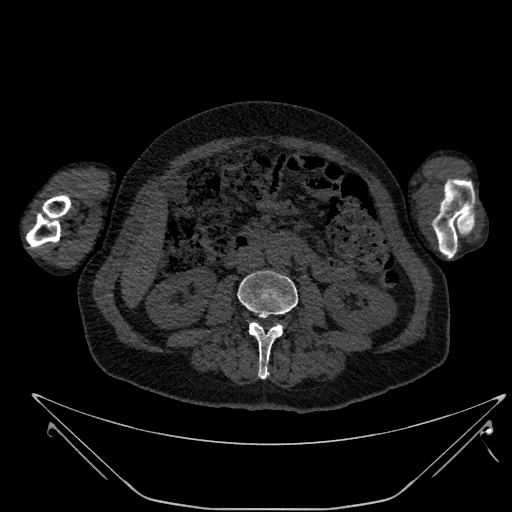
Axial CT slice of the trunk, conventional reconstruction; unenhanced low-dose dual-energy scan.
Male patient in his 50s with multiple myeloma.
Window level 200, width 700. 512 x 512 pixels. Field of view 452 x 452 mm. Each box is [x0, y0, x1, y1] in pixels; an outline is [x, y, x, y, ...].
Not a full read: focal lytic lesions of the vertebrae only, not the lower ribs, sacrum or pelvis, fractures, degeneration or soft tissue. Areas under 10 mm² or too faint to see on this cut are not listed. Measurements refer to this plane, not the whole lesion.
Region: lumbar spine.
Vertebra: [237, 271, 297, 378].
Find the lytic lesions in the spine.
No lytic lesion is recorded on this cut.